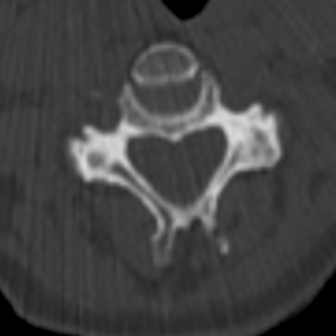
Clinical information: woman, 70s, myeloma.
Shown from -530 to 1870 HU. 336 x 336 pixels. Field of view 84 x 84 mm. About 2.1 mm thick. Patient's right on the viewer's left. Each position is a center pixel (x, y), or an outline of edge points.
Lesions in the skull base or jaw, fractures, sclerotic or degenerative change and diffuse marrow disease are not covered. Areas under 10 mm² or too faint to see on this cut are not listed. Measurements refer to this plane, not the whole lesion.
Spine CT, axial close-up, standard (polyenergetic) image; low-dose, no contrast.
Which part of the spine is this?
The slice lies in the cervical spine.
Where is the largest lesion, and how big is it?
No focal lytic lesion is marked on this image.